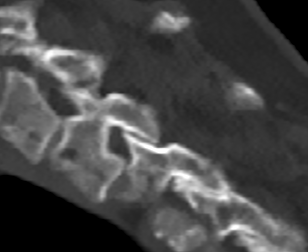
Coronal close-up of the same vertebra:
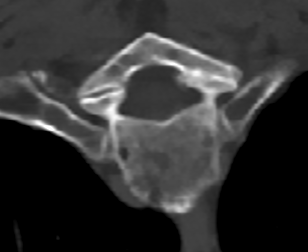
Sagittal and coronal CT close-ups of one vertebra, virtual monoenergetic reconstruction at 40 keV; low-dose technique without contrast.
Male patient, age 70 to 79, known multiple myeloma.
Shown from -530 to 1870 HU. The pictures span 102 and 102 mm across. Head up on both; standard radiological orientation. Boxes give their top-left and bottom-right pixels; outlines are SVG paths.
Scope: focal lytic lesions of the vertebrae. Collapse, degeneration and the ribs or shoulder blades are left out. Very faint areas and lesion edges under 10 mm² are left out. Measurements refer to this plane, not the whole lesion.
The pictures show the cervical and thoracic spine.
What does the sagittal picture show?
[{"label": "osteolytic lesion", "size": "6 x 4 mm", "location": "x1=59 y1=148 x2=78 y2=161"}]
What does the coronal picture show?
[{"label": "osteolytic lesion", "size": "5 x 3 mm", "location": "x1=118 y1=147 x2=129 y2=160"},
{"label": "osteolytic lesion", "size": "10 x 6 mm", "location": "in 2 parts (size of the first), x1=145 y1=151 x2=171 y2=172 and x1=145 y1=175 x2=162 y2=202"}]
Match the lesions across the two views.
The lesion at x1=59 y1=148 x2=78 y2=161 (sagittal) is the one at x1=118 y1=147 x2=129 y2=160 (coronal).